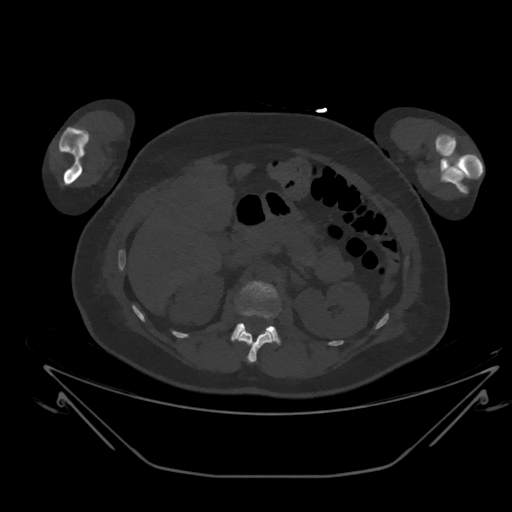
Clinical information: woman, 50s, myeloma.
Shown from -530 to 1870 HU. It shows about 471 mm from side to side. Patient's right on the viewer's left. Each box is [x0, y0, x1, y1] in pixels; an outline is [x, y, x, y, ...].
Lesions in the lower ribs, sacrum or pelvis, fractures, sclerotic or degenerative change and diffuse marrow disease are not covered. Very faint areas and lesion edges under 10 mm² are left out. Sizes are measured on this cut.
Transverse CT image of the body, 40 keV virtual monoenergetic image; unenhanced low-dose dual-energy scan.
Region: lumbar spine.
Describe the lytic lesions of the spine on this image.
No lytic lesion is recorded on this cut.